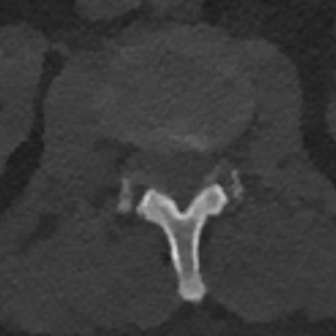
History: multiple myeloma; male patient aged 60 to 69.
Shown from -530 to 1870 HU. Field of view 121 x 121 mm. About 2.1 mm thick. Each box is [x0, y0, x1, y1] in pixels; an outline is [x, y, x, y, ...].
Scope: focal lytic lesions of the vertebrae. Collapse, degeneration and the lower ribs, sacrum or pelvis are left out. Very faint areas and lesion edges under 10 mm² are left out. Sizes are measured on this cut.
Axial CT slice, enlarged on the vertebra, monoenergetic 40 keV image; non-contrast, dual-layer spectral CT.
The slice lies in the lumbar spine.
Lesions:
No lytic lesion was outlined on this cut.